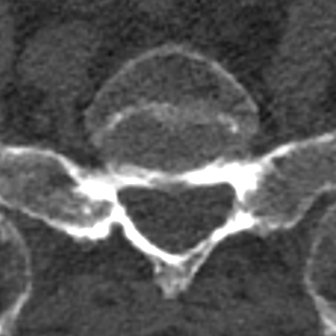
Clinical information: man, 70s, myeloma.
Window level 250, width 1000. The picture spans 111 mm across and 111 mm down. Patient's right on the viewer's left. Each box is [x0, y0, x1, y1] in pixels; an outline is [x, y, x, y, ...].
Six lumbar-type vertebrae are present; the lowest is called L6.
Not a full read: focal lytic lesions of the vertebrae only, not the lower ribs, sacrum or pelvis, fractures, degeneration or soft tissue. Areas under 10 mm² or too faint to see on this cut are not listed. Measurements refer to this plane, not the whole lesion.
Transverse CT image centered on the spine, standard (polyenergetic) image; low-dose, no contrast.
Region: lumbar spine.
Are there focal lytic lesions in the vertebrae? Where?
- 11 by 7 mm focal osteolytic lesion, in 2 parts (size of the first), [189, 74, 217, 97] and outline [170, 56, 176, 56, 180, 61, 186, 59, 192, 66, 200, 62, 202, 66, 198, 73, 189, 75, 184, 69, 180, 72, 168, 60].